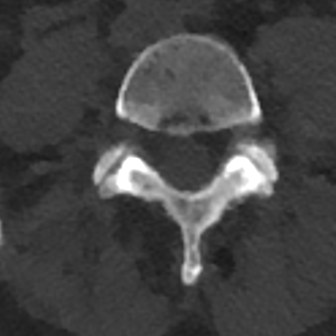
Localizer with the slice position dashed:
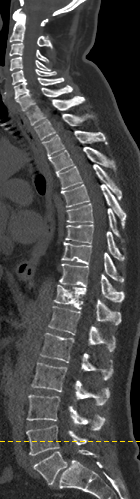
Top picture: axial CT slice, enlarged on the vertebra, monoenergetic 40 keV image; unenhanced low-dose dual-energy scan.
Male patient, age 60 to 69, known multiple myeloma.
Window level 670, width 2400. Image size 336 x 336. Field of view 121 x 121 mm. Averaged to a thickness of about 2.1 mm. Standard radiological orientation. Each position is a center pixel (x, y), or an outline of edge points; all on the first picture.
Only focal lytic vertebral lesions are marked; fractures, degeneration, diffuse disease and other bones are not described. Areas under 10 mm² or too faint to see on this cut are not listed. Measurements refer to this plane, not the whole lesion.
Levels in the slice: L4 and L5.
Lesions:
| Label | Size on this cut | Position |
|---|---|---|
| focal osteolytic lesion | 11 x 4 mm | center (172, 119) |